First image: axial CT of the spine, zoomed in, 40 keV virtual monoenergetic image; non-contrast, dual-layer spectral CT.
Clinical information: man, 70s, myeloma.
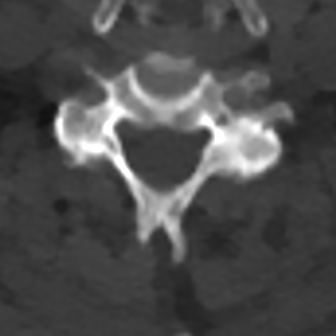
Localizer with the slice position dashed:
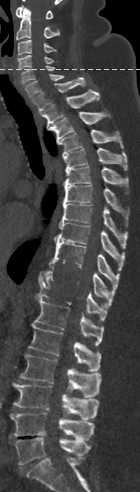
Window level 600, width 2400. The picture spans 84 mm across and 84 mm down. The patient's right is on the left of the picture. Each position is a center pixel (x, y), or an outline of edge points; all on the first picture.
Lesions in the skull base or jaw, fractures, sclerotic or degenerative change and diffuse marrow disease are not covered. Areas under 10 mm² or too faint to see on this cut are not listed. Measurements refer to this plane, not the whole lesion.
Level: C5.
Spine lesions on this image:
No lytic lesion was outlined on this cut.